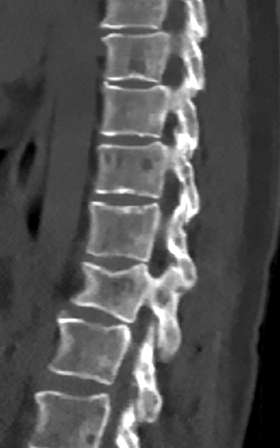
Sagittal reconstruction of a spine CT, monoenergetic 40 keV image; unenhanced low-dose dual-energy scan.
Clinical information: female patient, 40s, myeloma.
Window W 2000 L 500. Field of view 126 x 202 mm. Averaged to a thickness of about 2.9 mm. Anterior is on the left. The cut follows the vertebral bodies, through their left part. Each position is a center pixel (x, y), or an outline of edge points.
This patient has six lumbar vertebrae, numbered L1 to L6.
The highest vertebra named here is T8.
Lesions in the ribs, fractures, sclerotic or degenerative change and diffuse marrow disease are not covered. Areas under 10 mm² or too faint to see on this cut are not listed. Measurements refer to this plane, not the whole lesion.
Levels shown: T8 to L3.
Spine lesions on this image:
15 x 10 mm focal lytic lesion, at center (138, 58). 6 x 5 mm focal lytic lesion, at center (145, 163).
Summary: two focal lytic lesions. Largest: 15 x 10 mm.